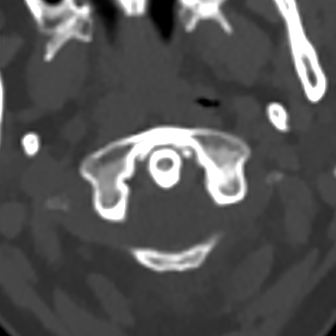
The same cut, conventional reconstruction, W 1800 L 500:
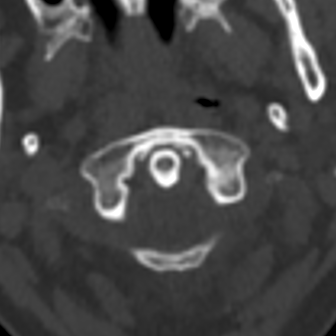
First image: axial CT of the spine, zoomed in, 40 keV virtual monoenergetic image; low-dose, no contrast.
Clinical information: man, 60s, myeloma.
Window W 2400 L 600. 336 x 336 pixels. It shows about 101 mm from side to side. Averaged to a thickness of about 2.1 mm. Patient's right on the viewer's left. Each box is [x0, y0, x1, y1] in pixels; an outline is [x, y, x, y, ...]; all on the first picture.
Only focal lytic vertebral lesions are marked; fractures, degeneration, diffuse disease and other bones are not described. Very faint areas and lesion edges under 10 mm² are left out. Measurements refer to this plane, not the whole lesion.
Levels in the slice: C1 and C2.
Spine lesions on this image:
No lytic lesion is recorded on this cut.